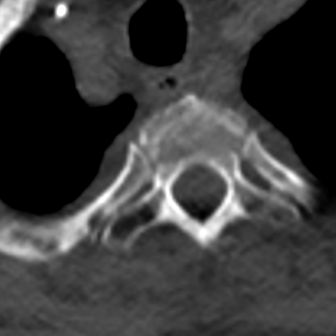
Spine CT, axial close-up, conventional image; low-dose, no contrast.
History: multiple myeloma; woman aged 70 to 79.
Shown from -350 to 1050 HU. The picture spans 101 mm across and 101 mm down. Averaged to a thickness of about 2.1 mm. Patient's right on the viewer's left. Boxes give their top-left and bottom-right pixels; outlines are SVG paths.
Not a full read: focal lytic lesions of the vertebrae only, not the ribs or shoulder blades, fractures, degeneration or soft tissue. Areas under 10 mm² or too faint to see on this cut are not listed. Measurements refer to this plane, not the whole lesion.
The slice lies in the thoracic spine.
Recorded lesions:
No lytic lesion is recorded on this cut.